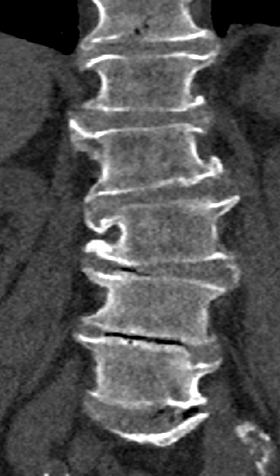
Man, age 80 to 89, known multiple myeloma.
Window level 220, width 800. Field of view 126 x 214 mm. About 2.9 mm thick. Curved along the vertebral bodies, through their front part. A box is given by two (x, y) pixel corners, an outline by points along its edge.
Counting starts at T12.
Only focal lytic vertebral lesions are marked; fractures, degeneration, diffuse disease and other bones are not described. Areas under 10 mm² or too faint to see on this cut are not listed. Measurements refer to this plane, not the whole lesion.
Coronal reconstruction of a spine CT, conventional image; non-contrast, dual-layer spectral CT.
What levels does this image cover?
The image shows T12 to L5.
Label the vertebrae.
T12: (81, 0)-(212, 47); L1: (82, 52)-(215, 110); L2: (71, 124)-(222, 199); L3: (86, 196)-(239, 265); L4: (83, 268)-(237, 344); L5: (75, 335)-(219, 408)
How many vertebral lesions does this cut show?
One focal lytic lesion.
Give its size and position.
Focal lytic lesion, 8 mm, at (85, 140)-(100, 149).